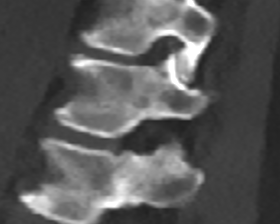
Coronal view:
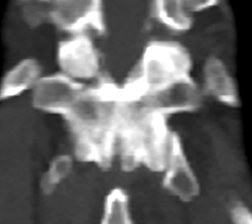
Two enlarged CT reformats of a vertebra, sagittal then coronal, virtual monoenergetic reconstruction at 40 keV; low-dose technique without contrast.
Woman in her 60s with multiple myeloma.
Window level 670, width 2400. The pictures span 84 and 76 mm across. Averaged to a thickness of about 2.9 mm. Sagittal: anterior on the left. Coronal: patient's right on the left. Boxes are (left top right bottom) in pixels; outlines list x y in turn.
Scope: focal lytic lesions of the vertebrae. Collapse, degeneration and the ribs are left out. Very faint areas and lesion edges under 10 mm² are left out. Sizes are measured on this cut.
Thoracic spine.
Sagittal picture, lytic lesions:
[{"label": "lytic lesion", "size": "11 x 6 mm", "location": "(162 90 197 111)"}]
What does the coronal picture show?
[{"label": "lytic lesion", "size": "7 x 5 mm", "location": "(170 84 185 104)"}]
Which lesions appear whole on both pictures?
Sagittal (162 90 197 111) matches coronal (170 84 185 104); AP 11 mm, transverse 5 mm, craniocaudal 6 mm.